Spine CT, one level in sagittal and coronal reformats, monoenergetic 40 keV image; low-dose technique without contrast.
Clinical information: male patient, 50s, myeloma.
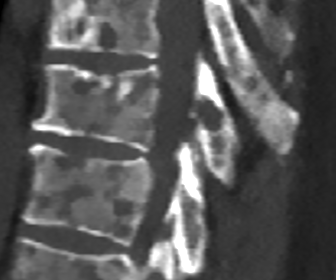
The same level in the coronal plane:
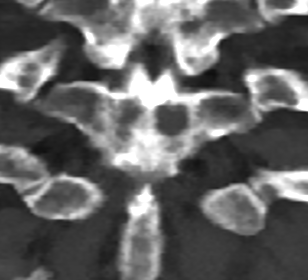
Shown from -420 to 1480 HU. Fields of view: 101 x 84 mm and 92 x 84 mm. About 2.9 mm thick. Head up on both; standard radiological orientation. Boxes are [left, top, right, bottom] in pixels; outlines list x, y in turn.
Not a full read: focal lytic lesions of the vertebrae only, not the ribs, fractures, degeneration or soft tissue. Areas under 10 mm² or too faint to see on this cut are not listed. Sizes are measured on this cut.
The pictures show the thoracic spine.
The pictures are centered on T9. Also in view: T8, T10 and T11.
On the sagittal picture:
0.8 x 0.6 cm focal lytic lesion, at [98, 22, 116, 47]. Focal lytic lesion, partly visible, at [119, 0, 135, 11]. Focal lytic lesion, 1.0 x 0.5 cm, seen as 2 separate areas, of which the first was measured, outline [146, 75, 154, 81, 133, 104, 130, 104, 130, 93, 137, 77] and [73, 80, 95, 93]. Focal lytic lesion, 0.9 x 0.6 cm, at [198, 101, 220, 129]. 1.2 x 0.7 cm focal lytic lesion, seen as 3 separate areas, of which the first was measured, outline [75, 184, 87, 187, 91, 192, 70, 204, 69, 217, 59, 217, 58, 210, 64, 201, 62, 193], [55, 157, 70, 169] and [39, 196, 51, 207]. Focal lytic lesion, 1.1 x 0.6 cm, seen as 2 separate areas, of which the first was measured, outline [114, 185, 119, 186, 117, 197, 132, 204, 131, 215, 115, 214, 113, 203, 104, 196, 104, 193, 111, 190] and [114, 224, 129, 235]. Focal lytic lesion, partly visible, at [79, 265, 98, 279].
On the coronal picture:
1.0 x 0.8 cm focal lytic lesion, at [158, 105, 186, 134].
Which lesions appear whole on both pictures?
The lesion at [198, 101, 220, 129] (sagittal) is the one at [158, 105, 186, 134] (coronal): 7 mm front to back, 8 mm side to side, 9 mm tall.